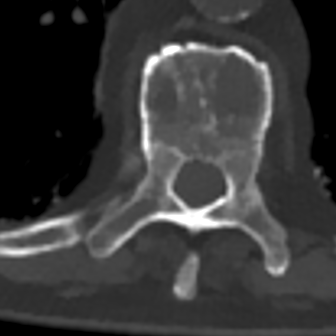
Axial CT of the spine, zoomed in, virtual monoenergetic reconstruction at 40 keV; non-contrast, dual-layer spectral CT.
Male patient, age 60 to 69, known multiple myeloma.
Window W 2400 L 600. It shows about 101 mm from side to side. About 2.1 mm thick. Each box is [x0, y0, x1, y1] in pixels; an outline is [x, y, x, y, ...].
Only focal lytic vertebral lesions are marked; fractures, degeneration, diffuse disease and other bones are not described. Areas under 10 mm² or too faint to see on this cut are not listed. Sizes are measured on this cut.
Thoracic spine.
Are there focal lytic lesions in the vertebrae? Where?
19 x 12 mm lytic lesion, in 2 parts (size of the first), [219, 56, 257, 116] and outline [164, 80, 168, 81, 176, 97, 176, 108, 172, 118, 168, 116, 165, 105, 159, 109, 155, 105, 152, 109, 148, 106, 148, 97, 157, 96].
Summary: one lytic lesion.